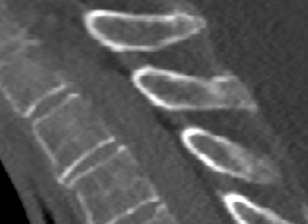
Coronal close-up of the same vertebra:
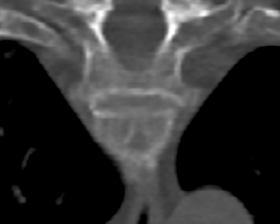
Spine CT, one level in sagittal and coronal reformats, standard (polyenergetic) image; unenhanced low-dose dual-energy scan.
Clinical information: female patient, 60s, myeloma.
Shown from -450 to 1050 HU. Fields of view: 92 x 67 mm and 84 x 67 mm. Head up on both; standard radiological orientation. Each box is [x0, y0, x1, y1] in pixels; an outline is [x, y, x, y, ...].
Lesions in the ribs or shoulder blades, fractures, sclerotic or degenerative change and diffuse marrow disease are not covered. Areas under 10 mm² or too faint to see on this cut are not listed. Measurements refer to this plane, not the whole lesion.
Cervical and thoracic spine.
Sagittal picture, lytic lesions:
Osteolytic lesion, 6 mm, at [45, 132, 60, 149].
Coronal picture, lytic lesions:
- Osteolytic lesion, 6 mm, at [130, 133, 145, 149].
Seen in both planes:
Sagittal [45, 132, 60, 149] matches coronal [130, 133, 145, 149].